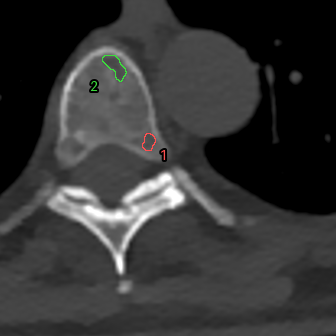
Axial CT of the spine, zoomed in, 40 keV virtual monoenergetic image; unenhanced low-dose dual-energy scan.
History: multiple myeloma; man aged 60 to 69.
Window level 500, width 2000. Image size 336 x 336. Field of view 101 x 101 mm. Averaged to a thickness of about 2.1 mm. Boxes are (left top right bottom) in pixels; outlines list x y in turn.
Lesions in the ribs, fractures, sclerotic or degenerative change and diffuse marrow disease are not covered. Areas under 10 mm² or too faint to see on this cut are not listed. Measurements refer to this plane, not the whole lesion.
The slice lies in the thoracic spine.
The vertebra's cross-section is at (48 46 183 272).
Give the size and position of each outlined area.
1. 5 x 3 mm osteolytic lesion, at (143 134 154 149).
2. 9 x 4 mm osteolytic lesion, at (103 56 125 80).